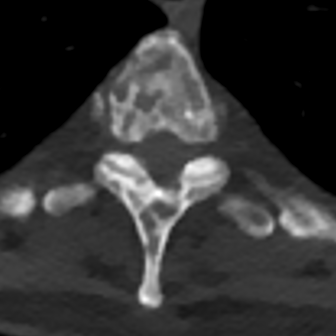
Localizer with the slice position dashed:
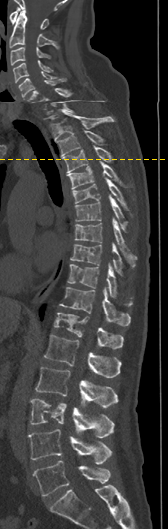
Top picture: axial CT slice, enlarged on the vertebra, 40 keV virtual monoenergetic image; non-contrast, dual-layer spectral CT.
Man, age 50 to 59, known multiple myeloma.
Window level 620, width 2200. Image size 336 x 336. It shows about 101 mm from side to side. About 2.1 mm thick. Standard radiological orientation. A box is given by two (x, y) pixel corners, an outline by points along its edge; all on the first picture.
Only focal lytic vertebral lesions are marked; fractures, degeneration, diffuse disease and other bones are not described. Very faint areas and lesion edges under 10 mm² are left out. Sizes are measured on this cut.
The slice cuts parts of T4 and T5.
T4 lies at (97, 37)-(226, 303).
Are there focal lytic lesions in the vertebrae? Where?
| Finding | Size | Location |
|---|---|---|
| osteolytic lesion | 6 mm | (113, 83)-(128, 101) |
| osteolytic lesion | 9 mm | in 2 parts (size of the first), (134, 93)-(161, 111) and (123, 112)-(135, 129) |
| osteolytic lesion | 10 mm | in 2 parts (size of the first), (185, 78)-(203, 108) and (140, 54)-(171, 72) |